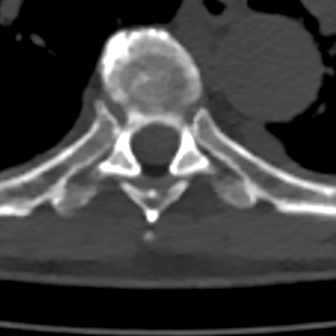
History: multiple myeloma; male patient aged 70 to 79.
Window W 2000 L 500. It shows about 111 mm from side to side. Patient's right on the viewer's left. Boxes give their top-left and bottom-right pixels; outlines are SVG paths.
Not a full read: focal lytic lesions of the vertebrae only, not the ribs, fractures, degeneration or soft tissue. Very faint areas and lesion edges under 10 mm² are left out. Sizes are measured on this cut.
Axial CT of the spine, zoomed in, monoenergetic 40 keV image; low-dose technique without contrast.
Thoracic spine.
Levels in the slice: T6 and T7.
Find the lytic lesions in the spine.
No focal lytic lesion is marked on this image.